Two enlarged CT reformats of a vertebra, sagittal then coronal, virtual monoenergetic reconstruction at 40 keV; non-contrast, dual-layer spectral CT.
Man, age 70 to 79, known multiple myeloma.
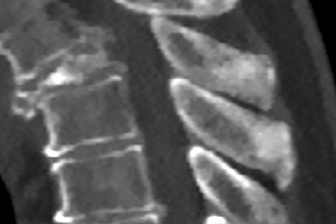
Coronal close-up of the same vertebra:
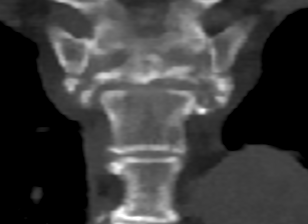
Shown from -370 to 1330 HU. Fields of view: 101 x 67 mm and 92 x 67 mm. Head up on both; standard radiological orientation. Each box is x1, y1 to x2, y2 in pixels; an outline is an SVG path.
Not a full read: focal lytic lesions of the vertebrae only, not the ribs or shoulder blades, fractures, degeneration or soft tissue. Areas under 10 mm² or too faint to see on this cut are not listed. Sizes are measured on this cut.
The pictures show the thoracic spine.
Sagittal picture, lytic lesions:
No lytic lesion is recorded on this cut.
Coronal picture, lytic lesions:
No lytic lesion is recorded on this cut.